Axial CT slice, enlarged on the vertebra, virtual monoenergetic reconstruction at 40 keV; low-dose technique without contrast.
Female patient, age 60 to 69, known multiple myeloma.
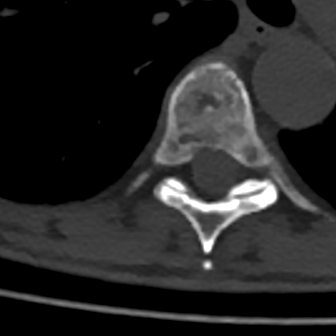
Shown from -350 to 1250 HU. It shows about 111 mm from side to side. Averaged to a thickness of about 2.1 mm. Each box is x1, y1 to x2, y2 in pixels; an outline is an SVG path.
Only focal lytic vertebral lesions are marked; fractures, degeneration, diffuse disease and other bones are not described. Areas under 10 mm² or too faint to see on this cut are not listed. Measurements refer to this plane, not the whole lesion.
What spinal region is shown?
The slice lies in the thoracic spine.
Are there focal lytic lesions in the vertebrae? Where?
- Osteolytic lesion, 7 x 3 mm, at x1=179 y1=134 x2=199 y2=143.
- Osteolytic lesion, 8 x 5 mm, at x1=196 y1=94 x2=218 y2=109.
- Osteolytic lesion, 5 x 4 mm, at x1=244 y1=147 x2=257 y2=161.